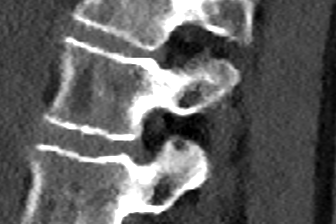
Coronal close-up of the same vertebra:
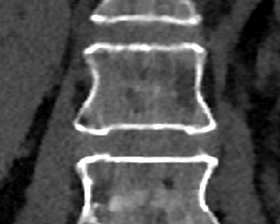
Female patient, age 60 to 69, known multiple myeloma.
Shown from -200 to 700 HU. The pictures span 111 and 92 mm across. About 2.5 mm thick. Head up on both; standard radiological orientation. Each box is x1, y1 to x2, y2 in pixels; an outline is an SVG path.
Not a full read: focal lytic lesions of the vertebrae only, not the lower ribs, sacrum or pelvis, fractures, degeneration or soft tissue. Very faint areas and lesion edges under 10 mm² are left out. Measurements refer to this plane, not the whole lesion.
Sagittal and coronal CT close-ups of one vertebra, 40 keV virtual monoenergetic image; unenhanced low-dose dual-energy scan.
The pictures show the thoracic and lumbar spine.
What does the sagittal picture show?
- Focal lytic lesion, 19 x 8 mm, at x1=70 y1=60 x2=93 y2=115.
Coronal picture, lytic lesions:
Focal lytic lesion, 16 x 7 mm, at x1=173 y1=70 x2=195 y2=116.
Focal lytic lesion, partly visible, at x1=91 y1=182 x2=113 y2=223.
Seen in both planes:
The lesion at x1=70 y1=60 x2=93 y2=115 (sagittal) is the one at x1=173 y1=70 x2=195 y2=116 (coronal): 8 mm front to back, 7 mm side to side, 18 mm tall.